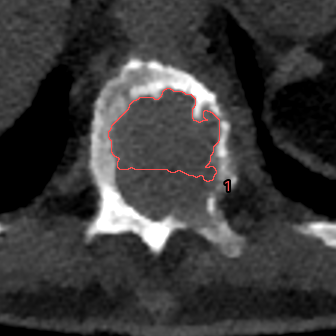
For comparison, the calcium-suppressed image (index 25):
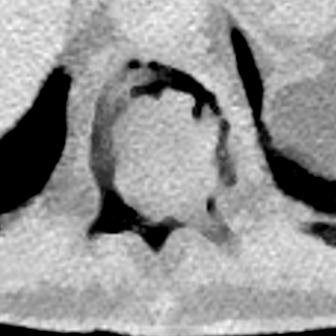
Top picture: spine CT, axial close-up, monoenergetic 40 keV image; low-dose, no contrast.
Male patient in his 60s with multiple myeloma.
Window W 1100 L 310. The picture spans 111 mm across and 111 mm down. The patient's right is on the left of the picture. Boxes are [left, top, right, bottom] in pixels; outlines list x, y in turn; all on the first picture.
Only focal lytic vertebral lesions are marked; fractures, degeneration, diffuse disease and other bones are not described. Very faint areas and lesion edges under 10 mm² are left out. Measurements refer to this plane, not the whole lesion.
Region: thoracic spine.
The slice passes through T11.
Vertebra: [89, 59, 241, 256].
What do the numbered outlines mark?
1. 3.8 x 2.9 cm lytic lesion, outline [167, 89, 194, 99, 193, 121, 207, 121, 205, 111, 218, 120, 218, 139, 204, 166, 214, 169, 211, 179, 180, 169, 118, 166, 120, 158, 113, 153, 109, 136, 112, 126, 134, 101, 158, 100].